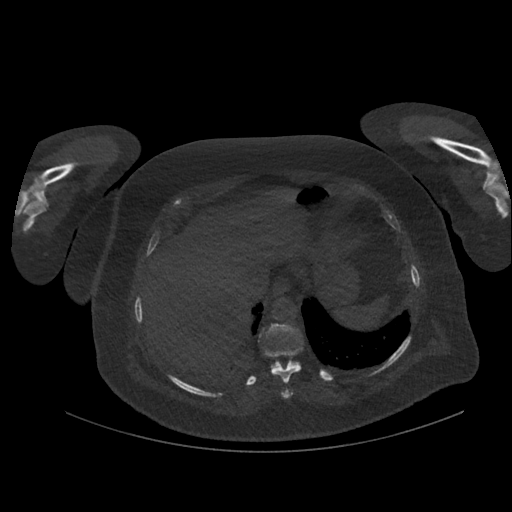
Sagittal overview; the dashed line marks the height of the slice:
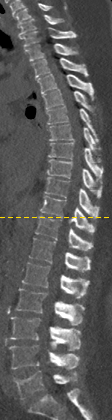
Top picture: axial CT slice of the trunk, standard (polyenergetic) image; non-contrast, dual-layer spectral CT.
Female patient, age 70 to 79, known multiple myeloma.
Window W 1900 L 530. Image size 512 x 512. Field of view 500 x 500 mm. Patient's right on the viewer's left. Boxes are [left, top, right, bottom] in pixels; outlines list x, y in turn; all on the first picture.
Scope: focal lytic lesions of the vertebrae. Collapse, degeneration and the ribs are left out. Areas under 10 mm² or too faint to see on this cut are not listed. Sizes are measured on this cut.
The slice cuts parts of T9, T10 and T11.
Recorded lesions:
No lytic lesion is recorded on this cut.